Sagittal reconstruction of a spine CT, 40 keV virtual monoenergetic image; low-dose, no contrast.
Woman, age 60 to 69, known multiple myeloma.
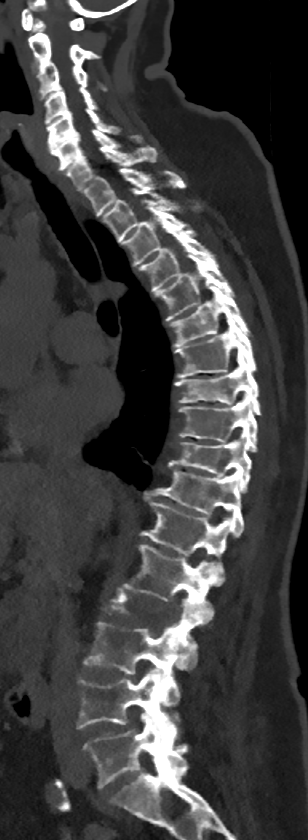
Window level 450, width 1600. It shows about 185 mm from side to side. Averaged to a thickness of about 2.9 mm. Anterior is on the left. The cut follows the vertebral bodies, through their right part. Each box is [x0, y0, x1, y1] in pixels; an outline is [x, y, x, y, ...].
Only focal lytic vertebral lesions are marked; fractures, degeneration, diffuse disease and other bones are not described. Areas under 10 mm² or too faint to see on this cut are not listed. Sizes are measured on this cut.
Levels shown: C1 to L5.
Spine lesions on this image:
| Finding | Size | Location |
|---|---|---|
| focal osteolytic lesion | 5 x 3 mm | [46, 68, 51, 76] |
| focal osteolytic lesion | 10 x 6 mm | [111, 219, 125, 233] |
| focal osteolytic lesion | 8 x 6 mm | [155, 271, 165, 282] |
| focal osteolytic lesion | 9 x 6 mm | [172, 288, 184, 301] |
| focal osteolytic lesion | 9 x 7 mm | [184, 325, 198, 336] |
| focal osteolytic lesion | 12 x 7 mm | [220, 378, 232, 396] |
| focal osteolytic lesion | 14 x 8 mm | [211, 449, 232, 470] |
| focal osteolytic lesion | 10 x 8 mm | [207, 482, 221, 497] |
| focal osteolytic lesion | 9 x 7 mm | [138, 575, 150, 588] |
| focal osteolytic lesion | 25 x 21 mm | outline [107, 627, 110, 629, 117, 629, 121, 632, 136, 632, 141, 637, 142, 649, 139, 652, 134, 652, 126, 644, 124, 645, 122, 647, 122, 655, 120, 657, 122, 663, 116, 663, 115, 659, 119, 656, 121, 651, 119, 650, 116, 652, 113, 650, 109, 646, 107, 640, 102, 638, 105, 635] |